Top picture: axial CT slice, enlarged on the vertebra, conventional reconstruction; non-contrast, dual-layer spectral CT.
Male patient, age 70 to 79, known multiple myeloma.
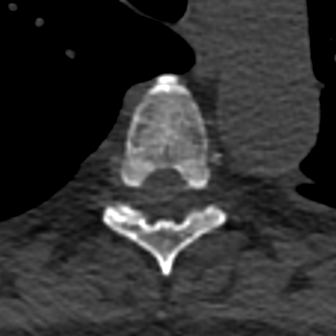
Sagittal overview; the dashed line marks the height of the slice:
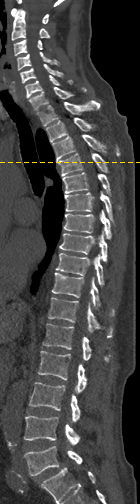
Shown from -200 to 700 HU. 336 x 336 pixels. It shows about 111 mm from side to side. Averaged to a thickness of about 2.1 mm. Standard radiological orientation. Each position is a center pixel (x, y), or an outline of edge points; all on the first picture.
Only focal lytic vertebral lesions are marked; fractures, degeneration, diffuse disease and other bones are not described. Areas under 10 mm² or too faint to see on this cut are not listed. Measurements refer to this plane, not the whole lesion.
This is T4.
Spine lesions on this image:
| Label | Size on this cut | Position |
|---|---|---|
| focal osteolytic lesion | 5 x 4 mm | center (147, 110) |